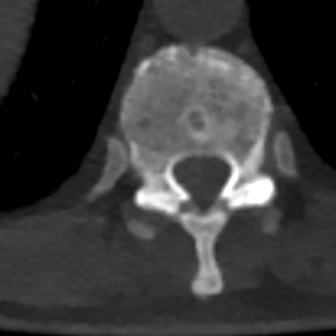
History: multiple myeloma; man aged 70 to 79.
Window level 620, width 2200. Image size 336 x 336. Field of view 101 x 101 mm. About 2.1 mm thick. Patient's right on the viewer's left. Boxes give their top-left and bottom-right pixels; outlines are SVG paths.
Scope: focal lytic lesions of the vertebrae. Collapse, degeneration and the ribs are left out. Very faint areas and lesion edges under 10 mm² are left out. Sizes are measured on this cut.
Spine CT, axial close-up, 40 keV virtual monoenergetic image; low-dose technique without contrast.
Thoracic spine.
The slice cuts parts of T10 and T11.
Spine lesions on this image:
No focal lytic lesion is marked on this image.